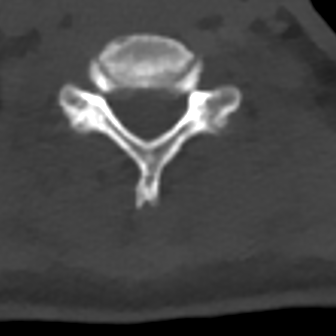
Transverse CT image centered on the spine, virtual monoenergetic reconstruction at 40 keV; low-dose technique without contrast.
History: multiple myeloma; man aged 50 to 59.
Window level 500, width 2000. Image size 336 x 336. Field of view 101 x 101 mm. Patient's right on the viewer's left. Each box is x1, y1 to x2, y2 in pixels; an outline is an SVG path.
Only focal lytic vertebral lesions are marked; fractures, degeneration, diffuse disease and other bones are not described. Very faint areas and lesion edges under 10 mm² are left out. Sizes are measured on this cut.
The slice lies in the cervical spine.
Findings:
No lytic lesion was outlined on this cut.